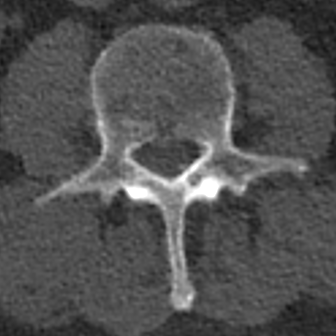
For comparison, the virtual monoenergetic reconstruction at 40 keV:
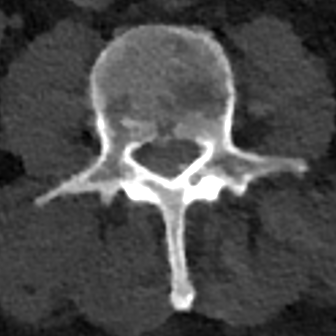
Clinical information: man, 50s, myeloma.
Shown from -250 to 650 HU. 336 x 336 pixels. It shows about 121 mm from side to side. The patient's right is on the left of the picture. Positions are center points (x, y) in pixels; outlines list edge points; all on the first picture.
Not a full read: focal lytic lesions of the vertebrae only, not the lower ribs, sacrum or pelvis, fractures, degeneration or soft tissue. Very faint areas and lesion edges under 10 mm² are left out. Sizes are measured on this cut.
Top picture: transverse CT image centered on the spine, monoenergetic 80 keV image; low-dose, no contrast.
The slice lies in the lumbar spine.
Spine lesions on this image:
[{"label": "focal osteolytic lesion", "size": "10 by 7 mm", "location": "outline (126, 94) (130, 106) (127, 113) (108, 114) (106, 106) (113, 99)"},
{"label": "focal osteolytic lesion", "size": "14 by 8 mm", "location": "outline (193, 82) (203, 83) (215, 98) (224, 99) (224, 103) (221, 105) (218, 101) (193, 105) (188, 100) (189, 85)"}]